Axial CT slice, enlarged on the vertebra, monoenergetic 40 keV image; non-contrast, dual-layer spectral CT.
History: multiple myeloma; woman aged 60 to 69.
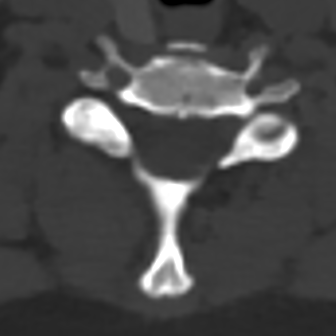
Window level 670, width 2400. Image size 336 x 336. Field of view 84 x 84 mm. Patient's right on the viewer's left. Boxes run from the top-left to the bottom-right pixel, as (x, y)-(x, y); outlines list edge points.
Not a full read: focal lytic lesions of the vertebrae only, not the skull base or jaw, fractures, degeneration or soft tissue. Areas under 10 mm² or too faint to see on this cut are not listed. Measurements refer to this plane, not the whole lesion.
The slice lies in the cervical spine.
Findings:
No lytic lesion was outlined on this cut.